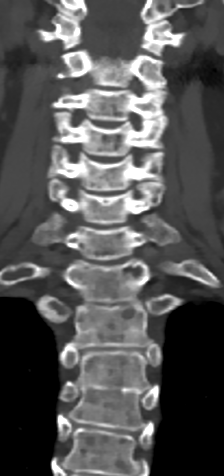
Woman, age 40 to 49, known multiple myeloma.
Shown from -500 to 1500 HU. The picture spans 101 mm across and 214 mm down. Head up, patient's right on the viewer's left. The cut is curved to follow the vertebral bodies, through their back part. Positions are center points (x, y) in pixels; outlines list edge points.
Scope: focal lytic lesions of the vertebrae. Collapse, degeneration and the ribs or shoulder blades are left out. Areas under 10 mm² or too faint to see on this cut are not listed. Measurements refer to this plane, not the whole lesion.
Coronal CT reformat of the spine, virtual monoenergetic reconstruction at 40 keV; non-contrast, dual-layer spectral CT.
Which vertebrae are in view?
Levels shown: C1 to T5.
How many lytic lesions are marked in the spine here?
Seven focal osteolytic lesions.
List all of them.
- 0.7 x 0.3 cm focal osteolytic lesion, at center (119, 141).
- 1.0 x 0.3 cm focal osteolytic lesion, at center (105, 251).
- 0.8 x 0.4 cm focal osteolytic lesion, at center (131, 271).
- 0.6 x 0.4 cm focal osteolytic lesion, at center (127, 313).
- 0.7 x 0.5 cm focal osteolytic lesion, at center (115, 382).
- 0.5 x 0.4 cm focal osteolytic lesion, at center (89, 440).
- 0.8 x 0.4 cm focal osteolytic lesion, at center (120, 464).